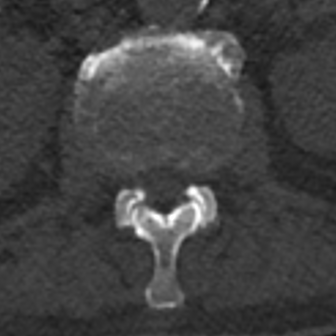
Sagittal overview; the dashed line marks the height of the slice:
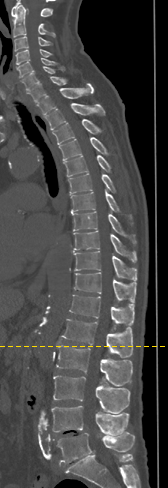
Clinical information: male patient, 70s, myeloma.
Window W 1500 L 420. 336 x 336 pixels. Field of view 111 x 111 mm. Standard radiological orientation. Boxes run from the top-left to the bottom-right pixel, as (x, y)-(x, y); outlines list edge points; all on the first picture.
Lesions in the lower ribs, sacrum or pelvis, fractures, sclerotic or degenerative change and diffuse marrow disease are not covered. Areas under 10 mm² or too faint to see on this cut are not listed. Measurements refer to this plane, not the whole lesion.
Top picture: spine CT, axial close-up, conventional image; unenhanced low-dose dual-energy scan.
Levels in the slice: L1 and L2.
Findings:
No lytic lesion is recorded on this cut.